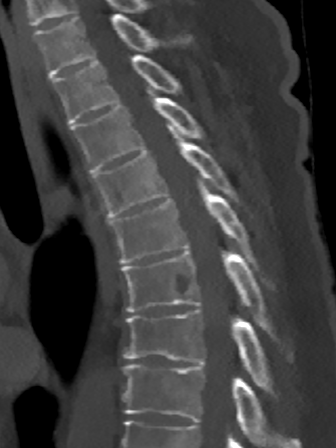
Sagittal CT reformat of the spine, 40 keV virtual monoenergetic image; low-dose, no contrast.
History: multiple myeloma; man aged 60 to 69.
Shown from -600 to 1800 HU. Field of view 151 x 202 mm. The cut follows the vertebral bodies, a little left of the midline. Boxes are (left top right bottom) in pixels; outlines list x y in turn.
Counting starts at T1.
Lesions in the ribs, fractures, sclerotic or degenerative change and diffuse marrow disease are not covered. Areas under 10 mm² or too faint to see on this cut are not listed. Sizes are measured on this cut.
Levels shown: T1 to T10.
Vertebrae:
T1: (25 0 146 24)
T2: (34 14 158 77)
T3: (53 55 181 122)
T4: (71 98 200 170)
T5: (92 127 235 216)
T6: (109 180 252 261)
T7: (122 251 269 331)
T8: (124 309 267 387)
T9: (122 365 299 447)
T10: (121 421 242 447)
Findings:
| Finding | Size | Location |
|---|---|---|
| focal lytic lesion | 6 x 3 mm | (111 186 120 198) |
| focal lytic lesion | 9 x 6 mm | (176 275 188 293) |